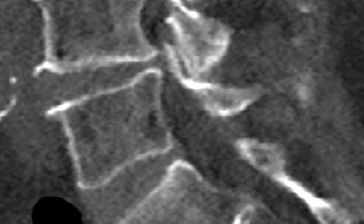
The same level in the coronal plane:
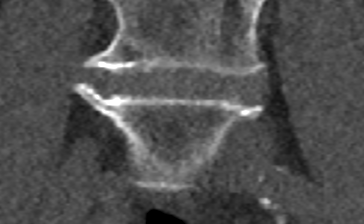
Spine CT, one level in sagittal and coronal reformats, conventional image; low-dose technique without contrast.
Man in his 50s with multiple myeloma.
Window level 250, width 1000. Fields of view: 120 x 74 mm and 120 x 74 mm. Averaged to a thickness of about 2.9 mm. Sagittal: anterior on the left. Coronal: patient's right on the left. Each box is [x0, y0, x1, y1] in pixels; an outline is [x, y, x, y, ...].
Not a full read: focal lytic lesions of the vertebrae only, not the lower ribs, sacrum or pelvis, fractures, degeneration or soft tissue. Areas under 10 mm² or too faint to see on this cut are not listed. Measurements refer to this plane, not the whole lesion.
Region: lumbar spine.
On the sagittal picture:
7 x 3 mm focal lytic lesion, at [57, 37, 65, 58]. 10 x 6 mm focal lytic lesion, outline [79, 113, 88, 115, 81, 122, 93, 131, 94, 140, 83, 139, 77, 134, 80, 131, 77, 126, 79, 122, 74, 119, 79, 116]. Focal lytic lesion, 11 x 7 mm, at [143, 111, 165, 142].
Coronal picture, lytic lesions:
7 x 5 mm focal lytic lesion, at [120, 45, 139, 61]. Focal lytic lesion, partly visible, at [220, 0, 243, 55]. Focal lytic lesion, 15 x 11 mm, at [142, 113, 183, 148].
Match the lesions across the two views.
The lesion at [57, 37, 65, 58] (sagittal) is the one at [120, 45, 139, 61] (coronal): 3 mm front to back, 6 mm side to side, 7 mm tall.
The lesion at [74, 113, 94, 140] (sagittal) is the one at [142, 113, 183, 148] (coronal): 7 mm front to back, 14 mm side to side, 12 mm tall.